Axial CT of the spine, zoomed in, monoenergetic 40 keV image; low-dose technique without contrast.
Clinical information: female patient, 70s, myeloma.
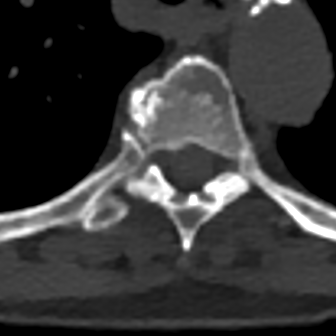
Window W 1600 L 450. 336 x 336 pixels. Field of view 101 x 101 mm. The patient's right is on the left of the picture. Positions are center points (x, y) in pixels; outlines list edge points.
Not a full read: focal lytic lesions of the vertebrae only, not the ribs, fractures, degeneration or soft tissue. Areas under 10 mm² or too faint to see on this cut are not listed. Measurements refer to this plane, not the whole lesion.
Region: thoracic spine.
Recorded lesions:
6 x 6 mm focal osteolytic lesion, at center (188, 217). 16 x 9 mm focal osteolytic lesion, outline (196, 65) (214, 72) (218, 82) (228, 93) (227, 103) (214, 103) (212, 95) (206, 90) (198, 93) (181, 90) (180, 83) (195, 76) (193, 67).
In all, two focal osteolytic lesions on this image. Largest: 16 x 9 mm.